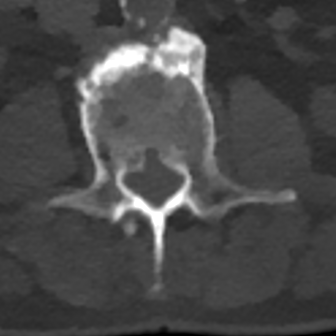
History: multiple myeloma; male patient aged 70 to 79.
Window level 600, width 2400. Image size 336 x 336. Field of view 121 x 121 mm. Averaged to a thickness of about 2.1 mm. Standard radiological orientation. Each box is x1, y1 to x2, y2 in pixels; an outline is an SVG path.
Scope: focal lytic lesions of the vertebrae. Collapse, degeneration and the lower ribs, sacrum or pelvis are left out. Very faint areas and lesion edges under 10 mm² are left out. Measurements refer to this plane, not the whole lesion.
Axial CT slice, enlarged on the vertebra, monoenergetic 40 keV image; unenhanced low-dose dual-energy scan.
The slice lies in the lumbar spine.
Vertebra: x1=51 y1=28 x2=294 y2=265.
Findings:
Focal osteolytic lesion, 7 x 3 mm, at x1=100 y1=143 x2=109 y2=160. 6 x 3 mm focal osteolytic lesion, at x1=113 y1=115 x2=127 y2=127.
In all, two focal osteolytic lesions on this image.